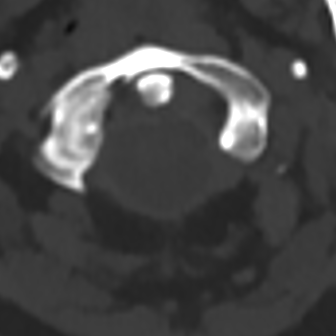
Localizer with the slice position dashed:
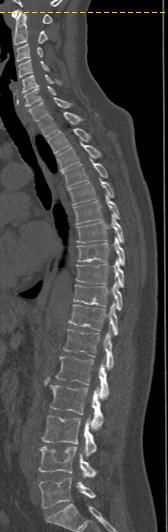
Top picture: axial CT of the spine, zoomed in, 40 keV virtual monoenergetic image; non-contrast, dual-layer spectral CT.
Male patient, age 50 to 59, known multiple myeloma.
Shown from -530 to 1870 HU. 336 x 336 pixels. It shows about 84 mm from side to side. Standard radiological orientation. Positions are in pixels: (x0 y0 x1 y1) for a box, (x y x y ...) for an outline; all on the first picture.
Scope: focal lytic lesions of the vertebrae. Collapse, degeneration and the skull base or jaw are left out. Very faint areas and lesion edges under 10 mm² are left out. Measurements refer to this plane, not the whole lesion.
Levels in the slice: C1 and C2.
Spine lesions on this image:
No lytic lesion is recorded on this cut.